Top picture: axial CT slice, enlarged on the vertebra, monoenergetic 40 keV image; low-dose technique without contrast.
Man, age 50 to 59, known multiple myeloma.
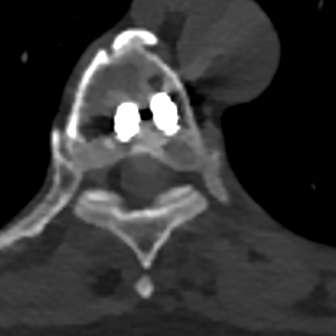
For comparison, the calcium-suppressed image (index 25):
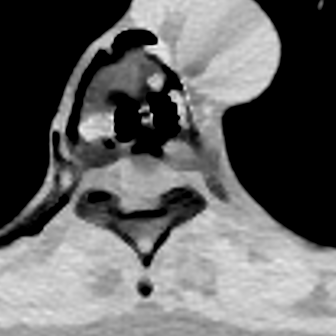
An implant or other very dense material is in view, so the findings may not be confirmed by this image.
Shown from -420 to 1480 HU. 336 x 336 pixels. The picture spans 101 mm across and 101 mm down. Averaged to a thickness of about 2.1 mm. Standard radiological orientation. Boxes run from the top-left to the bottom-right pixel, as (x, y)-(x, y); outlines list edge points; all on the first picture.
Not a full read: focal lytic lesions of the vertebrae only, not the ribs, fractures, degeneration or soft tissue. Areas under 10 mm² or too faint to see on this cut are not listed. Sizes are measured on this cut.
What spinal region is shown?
Thoracic spine.
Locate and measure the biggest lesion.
No lytic lesion was outlined on this cut.